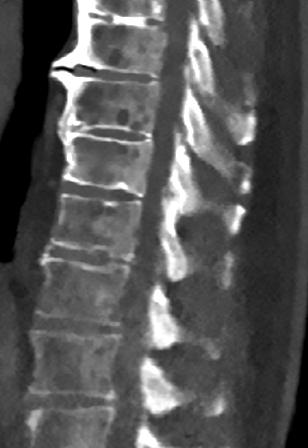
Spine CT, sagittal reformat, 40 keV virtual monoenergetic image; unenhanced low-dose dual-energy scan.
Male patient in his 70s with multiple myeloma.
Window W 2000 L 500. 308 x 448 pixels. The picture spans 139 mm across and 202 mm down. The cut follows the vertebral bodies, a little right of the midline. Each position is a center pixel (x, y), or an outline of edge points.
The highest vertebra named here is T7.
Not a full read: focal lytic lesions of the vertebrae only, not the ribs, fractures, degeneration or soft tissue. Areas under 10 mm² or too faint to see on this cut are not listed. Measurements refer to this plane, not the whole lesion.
Levels shown: T7 to L2.
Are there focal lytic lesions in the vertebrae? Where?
Partly visible focal lytic lesion, at center (113, 6). Focal lytic lesion, 1.7 x 1.1 cm, seen as 2 separate areas, of which the first was measured, center (110, 38) and center (115, 56). 1.4 x 1.1 cm focal lytic lesion, at center (90, 98). 0.6 x 0.3 cm focal lytic lesion, at center (113, 91). Focal lytic lesion, 0.7 x 0.5 cm, at center (122, 116). Focal lytic lesion, 0.7 x 0.5 cm, at center (52, 345).
Total: six focal lytic lesions.